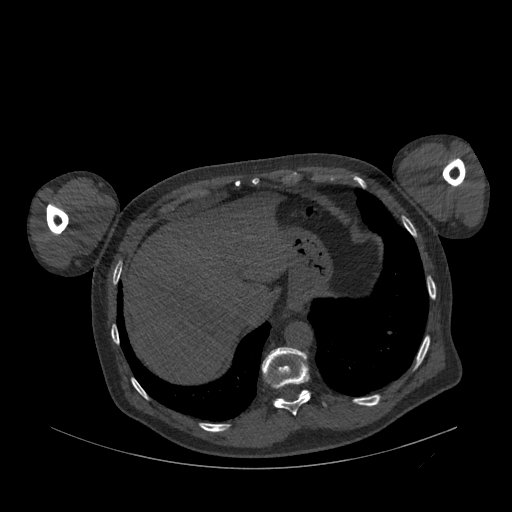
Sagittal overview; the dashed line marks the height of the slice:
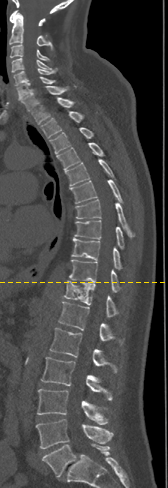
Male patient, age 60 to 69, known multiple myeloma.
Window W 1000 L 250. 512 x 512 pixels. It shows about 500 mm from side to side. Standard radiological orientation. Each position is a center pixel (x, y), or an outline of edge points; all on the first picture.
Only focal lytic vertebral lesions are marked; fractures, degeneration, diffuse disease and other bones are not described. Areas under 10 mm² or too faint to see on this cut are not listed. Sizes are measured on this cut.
First image: transverse CT image of the body, conventional image; low-dose, no contrast.
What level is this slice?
The slice cuts parts of T10 and T11.
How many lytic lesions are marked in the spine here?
No focal lytic lesion is marked on this image.